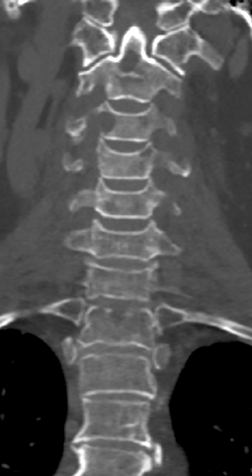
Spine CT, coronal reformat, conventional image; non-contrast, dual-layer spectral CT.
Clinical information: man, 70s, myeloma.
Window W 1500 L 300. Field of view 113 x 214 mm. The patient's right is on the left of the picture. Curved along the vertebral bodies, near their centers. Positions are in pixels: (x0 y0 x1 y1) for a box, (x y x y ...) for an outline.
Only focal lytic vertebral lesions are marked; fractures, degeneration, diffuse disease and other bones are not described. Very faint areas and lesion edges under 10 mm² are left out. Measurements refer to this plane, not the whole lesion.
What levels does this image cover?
Levels shown: C1 to T4.
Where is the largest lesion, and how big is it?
13 x 9 mm osteolytic lesion, outline (128 50 132 50 136 54 138 61 135 67 141 71 142 74 134 70 125 71 122 69 120 65).
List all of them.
- 13 x 9 mm osteolytic lesion, outline (128 50 132 50 136 54 138 61 135 67 141 71 142 74 134 70 125 71 122 69 120 65).
- 10 x 8 mm osteolytic lesion, outline (101 112 108 112 114 116 114 124 109 131 103 131 94 121 96 116).
- 5 x 3 mm osteolytic lesion, at (141 149 151 156).
- 5 x 4 mm osteolytic lesion, at (105 202 116 210).
- 7 x 3 mm osteolytic lesion, at (94 269 108 276).
- 6 x 5 mm osteolytic lesion, at (111 310 121 321).
- 6 x 3 mm osteolytic lesion, at (120 460 130 469).